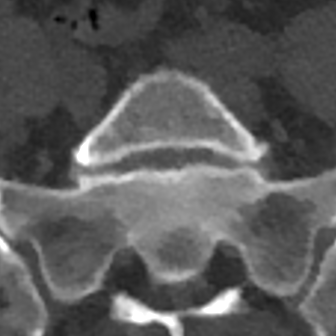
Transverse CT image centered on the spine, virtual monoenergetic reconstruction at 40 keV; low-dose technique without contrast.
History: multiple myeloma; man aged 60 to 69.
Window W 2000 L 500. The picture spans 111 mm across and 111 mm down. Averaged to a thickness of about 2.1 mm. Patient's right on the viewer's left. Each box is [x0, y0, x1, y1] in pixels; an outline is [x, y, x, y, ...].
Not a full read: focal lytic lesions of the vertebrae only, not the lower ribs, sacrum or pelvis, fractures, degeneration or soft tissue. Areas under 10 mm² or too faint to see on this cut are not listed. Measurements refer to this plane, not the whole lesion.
The slice lies in the lumbar spine.
Vertebra: [74, 71, 265, 165].
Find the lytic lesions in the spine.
No focal lytic lesion is marked on this image.